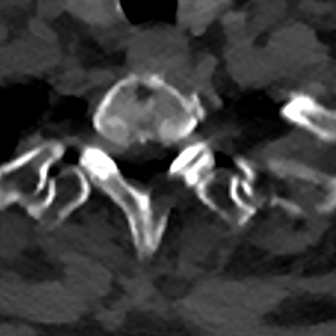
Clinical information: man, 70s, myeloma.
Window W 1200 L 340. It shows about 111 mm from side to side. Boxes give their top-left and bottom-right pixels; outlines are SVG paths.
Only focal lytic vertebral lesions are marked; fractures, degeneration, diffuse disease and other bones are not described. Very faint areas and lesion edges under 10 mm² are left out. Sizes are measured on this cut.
Axial CT of the spine, zoomed in, monoenergetic 40 keV image; non-contrast, dual-layer spectral CT.
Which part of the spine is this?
The slice lies in the thoracic spine.
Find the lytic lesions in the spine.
- Osteolytic lesion, 6 x 5 mm, at x1=135 y1=86 x2=154 y2=100.